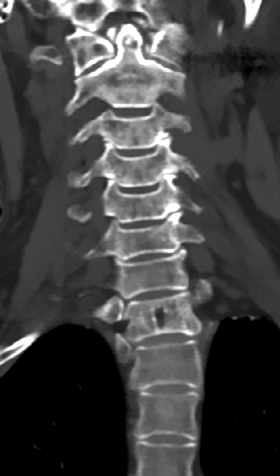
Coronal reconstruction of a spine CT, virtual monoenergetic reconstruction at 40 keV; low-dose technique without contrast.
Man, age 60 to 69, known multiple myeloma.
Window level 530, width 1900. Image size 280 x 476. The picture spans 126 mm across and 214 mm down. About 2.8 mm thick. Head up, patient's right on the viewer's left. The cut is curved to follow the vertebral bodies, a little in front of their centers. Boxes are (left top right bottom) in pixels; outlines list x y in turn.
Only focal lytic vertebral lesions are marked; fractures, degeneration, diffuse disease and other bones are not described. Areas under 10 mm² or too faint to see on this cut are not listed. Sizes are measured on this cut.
Levels shown: C1 to T4.
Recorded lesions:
0.5 x 0.4 cm osteolytic lesion, at (109 75 118 84). 0.4 x 0.3 cm osteolytic lesion, at (155 156 164 162). Osteolytic lesion, 0.7 x 0.2 cm, at (139 244 153 248). Osteolytic lesion, 0.8 x 0.4 cm, at (155 308 164 326).
In all, four osteolytic lesions on this image. The largest measures 0.8 x 0.4 cm.